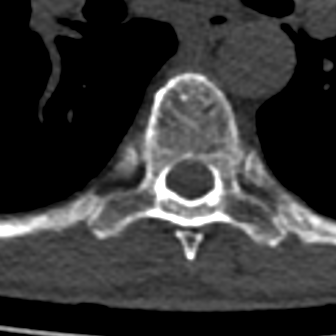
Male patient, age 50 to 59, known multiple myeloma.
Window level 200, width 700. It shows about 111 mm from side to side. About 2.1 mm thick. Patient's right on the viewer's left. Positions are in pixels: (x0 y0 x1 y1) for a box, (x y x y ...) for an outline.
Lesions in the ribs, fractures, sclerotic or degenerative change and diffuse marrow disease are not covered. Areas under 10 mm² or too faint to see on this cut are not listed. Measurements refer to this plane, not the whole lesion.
Axial CT of the spine, zoomed in, conventional image; non-contrast, dual-layer spectral CT.
Thoracic spine.
The vertebra's cross-section is at (88 74 283 246).
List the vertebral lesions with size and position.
- Focal osteolytic lesion, 0.9 x 0.4 cm, at (168 90 186 113).
- Focal osteolytic lesion, 0.5 x 0.2 cm, at (218 118 225 131).